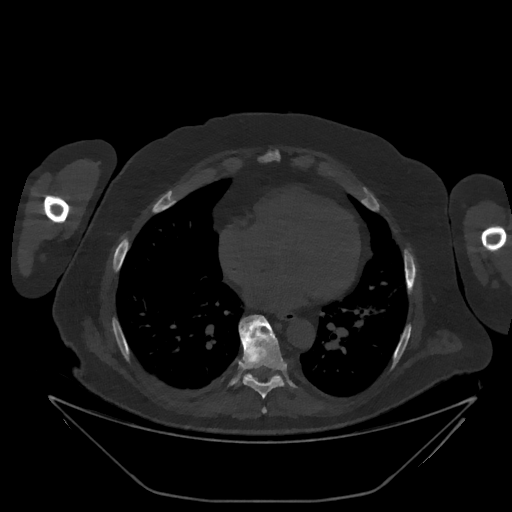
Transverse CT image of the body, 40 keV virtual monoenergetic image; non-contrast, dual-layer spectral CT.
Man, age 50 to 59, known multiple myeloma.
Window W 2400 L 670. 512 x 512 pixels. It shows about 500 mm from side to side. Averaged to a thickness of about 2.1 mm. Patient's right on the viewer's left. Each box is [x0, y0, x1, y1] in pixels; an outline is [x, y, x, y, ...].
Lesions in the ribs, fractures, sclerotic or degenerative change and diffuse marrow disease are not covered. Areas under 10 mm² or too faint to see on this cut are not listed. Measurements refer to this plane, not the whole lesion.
Region: thoracic spine.
Recorded lesions:
No focal lytic lesion is marked on this image.